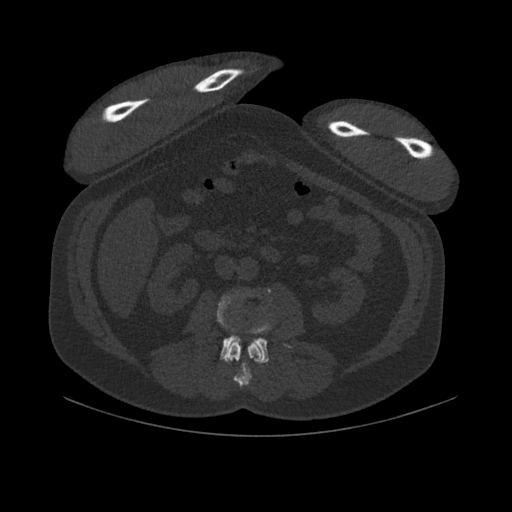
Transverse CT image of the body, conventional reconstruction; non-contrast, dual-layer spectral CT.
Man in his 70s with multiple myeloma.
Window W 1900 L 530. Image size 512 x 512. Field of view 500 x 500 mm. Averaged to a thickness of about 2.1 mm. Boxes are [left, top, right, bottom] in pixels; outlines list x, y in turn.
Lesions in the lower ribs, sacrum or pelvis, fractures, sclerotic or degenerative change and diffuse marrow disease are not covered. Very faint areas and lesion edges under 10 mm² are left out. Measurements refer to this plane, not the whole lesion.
Lumbar spine.
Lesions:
No lytic lesion was outlined on this cut.